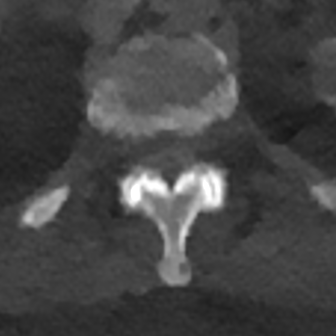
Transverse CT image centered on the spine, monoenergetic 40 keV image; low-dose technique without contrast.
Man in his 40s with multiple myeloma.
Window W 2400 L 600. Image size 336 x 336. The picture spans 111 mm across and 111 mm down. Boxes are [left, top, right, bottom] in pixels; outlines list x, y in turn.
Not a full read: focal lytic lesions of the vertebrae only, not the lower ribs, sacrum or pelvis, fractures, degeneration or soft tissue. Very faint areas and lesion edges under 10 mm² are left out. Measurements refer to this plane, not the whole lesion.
Thoracic and lumbar spine.
Levels in the slice: T12 and L1.
T12 lies at [88, 89, 234, 283].
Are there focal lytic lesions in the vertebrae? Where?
No lytic lesion is recorded on this cut.